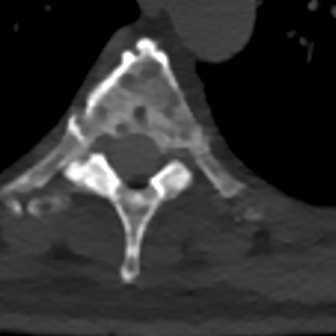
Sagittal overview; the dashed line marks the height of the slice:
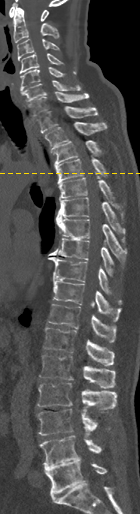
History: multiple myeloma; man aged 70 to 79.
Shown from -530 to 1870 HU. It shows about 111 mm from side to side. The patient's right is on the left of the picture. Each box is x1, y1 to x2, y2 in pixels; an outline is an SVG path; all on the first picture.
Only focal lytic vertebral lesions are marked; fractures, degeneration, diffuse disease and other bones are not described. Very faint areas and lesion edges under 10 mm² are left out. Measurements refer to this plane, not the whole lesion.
Top picture: spine CT, axial close-up, virtual monoenergetic reconstruction at 40 keV; low-dose, no contrast.
Levels in the slice: T4 and T5.
Recorded lesions:
4 by 3 mm osteolytic lesion, at x1=98 y1=107 x2=106 y2=119. 5 by 5 mm osteolytic lesion, at x1=122 y1=74 x2=136 y2=89. Osteolytic lesion, 6 by 4 mm, at x1=134 y1=106 x2=145 y2=123. Osteolytic lesion, 8 by 5 mm, at x1=140 y1=62 x2=159 y2=79. 9 by 4 mm osteolytic lesion, at x1=163 y1=92 x2=177 y2=117.
Summary: five osteolytic lesions.